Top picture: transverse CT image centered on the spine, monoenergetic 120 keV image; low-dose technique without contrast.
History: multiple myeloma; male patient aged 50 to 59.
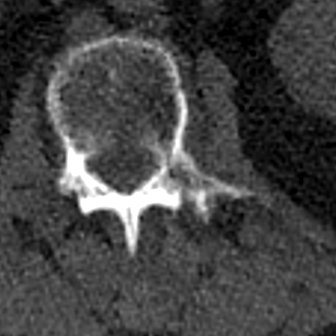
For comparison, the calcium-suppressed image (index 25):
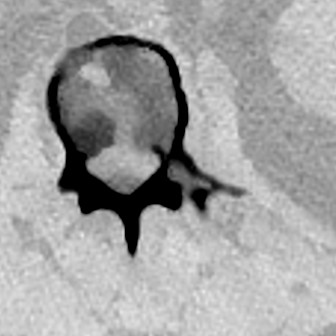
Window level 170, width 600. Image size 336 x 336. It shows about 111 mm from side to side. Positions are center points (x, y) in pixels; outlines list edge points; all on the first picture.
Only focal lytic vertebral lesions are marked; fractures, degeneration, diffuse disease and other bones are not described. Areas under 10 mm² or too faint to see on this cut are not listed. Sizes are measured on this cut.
The slice lies in the lumbar spine.
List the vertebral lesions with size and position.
- Focal osteolytic lesion, 11 mm, outline (89, 62) (95, 63) (106, 72) (110, 81) (108, 85) (95, 88) (88, 79) (78, 75) (78, 72).